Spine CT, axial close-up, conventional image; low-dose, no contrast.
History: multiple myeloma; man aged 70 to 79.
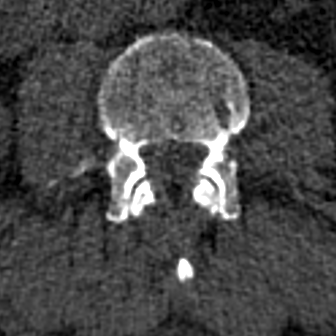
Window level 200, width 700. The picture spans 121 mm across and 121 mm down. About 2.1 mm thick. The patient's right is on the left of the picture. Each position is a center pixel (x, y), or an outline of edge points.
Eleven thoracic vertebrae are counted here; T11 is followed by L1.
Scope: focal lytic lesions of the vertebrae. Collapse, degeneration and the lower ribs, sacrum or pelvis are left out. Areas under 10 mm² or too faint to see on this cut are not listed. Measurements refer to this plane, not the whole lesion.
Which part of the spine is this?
Region: lumbar spine.
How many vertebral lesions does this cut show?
One focal lytic lesion.
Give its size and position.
- Focal lytic lesion, 16 mm, outline (219, 85) (224, 86) (224, 91) (219, 96) (230, 111) (227, 116) (226, 127) (220, 124) (215, 113) (215, 94).